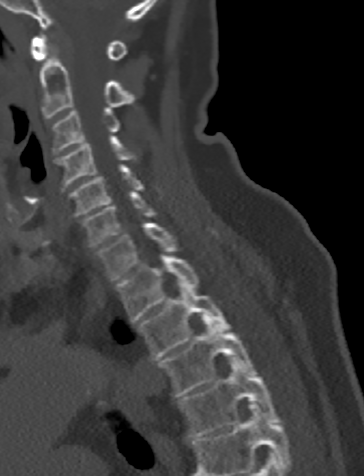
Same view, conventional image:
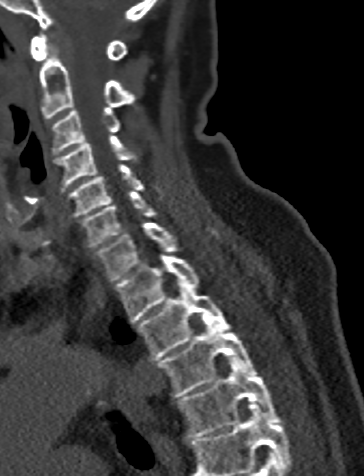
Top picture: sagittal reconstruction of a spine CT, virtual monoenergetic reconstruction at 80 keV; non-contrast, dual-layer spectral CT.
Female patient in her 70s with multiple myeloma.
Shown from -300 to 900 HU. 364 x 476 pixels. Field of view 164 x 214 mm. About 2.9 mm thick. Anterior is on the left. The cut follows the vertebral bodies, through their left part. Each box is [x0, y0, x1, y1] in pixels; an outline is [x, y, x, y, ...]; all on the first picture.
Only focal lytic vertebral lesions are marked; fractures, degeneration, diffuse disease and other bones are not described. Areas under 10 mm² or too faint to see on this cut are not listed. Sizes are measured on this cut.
Levels shown: C1 to T6.
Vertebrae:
C1: [31, 35, 127, 60]; C2: [40, 56, 135, 118]; C3: [53, 107, 119, 152]; C4: [57, 136, 133, 190]; C5: [70, 165, 142, 216]; C6: [82, 192, 153, 246]; C7: [97, 222, 176, 279]; T1: [117, 255, 198, 321]; T2: [139, 282, 228, 359]; T3: [159, 317, 255, 395]; T4: [178, 361, 279, 435]; T5: [192, 404, 290, 475]; T6: [251, 458, 281, 475]
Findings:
| Label | Size on this cut | Position |
|---|---|---|
| focal osteolytic lesion | 10 x 8 mm | [47, 74, 65, 93] |
| focal osteolytic lesion | 4 x 3 mm | [95, 220, 103, 227] |
| focal osteolytic lesion | 9 x 3 mm | [149, 331, 161, 347] |